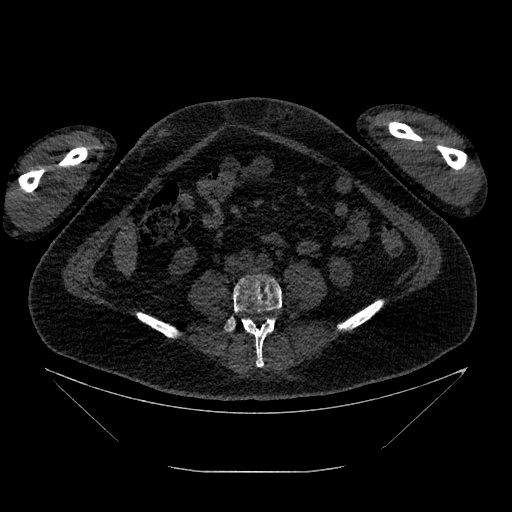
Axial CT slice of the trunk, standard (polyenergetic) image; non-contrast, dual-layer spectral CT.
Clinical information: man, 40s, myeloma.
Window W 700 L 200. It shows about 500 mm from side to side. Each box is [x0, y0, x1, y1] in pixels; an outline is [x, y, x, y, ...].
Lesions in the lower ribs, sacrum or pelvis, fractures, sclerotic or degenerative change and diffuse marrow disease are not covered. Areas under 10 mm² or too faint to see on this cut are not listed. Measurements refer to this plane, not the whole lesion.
Lumbar spine.
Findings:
1.0 x 0.8 cm focal osteolytic lesion, at [247, 302, 256, 310]. 1.9 x 0.6 cm focal osteolytic lesion, at [260, 282, 266, 300]. 0.8 x 0.6 cm focal osteolytic lesion, seen as 2 separate areas, of which the first was measured, [271, 297, 278, 303] and [269, 285, 273, 292].
Summary: three focal osteolytic lesions. The largest measures 1.9 x 0.6 cm.